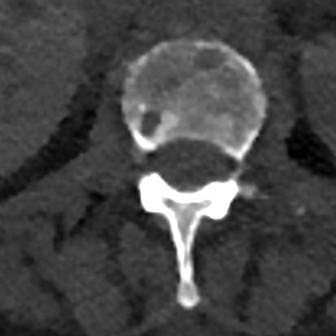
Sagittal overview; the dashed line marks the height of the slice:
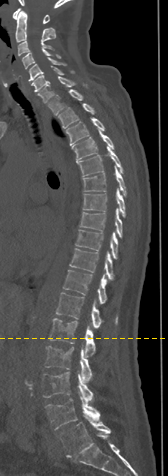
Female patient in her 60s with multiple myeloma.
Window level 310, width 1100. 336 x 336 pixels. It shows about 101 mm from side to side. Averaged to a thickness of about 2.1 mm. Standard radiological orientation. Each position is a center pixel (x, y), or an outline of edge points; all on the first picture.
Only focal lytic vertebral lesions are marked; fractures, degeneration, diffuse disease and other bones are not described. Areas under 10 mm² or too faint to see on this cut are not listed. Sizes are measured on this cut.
First image: axial CT of the spine, zoomed in, virtual monoenergetic reconstruction at 40 keV; low-dose, no contrast.
Level: L1.
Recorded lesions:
8 x 6 mm lytic lesion, at center (150, 123). 9 x 6 mm lytic lesion, at center (206, 58).
Total: two lytic lesions.